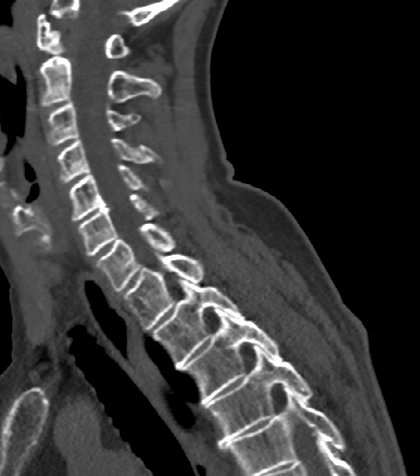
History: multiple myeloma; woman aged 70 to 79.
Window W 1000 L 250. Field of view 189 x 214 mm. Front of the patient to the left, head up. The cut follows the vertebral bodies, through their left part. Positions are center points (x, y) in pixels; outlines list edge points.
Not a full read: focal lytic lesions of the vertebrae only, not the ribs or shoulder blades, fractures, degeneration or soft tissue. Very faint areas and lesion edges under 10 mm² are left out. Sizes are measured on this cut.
Spine CT, sagittal reformat, standard (polyenergetic) image; unenhanced low-dose dual-energy scan.
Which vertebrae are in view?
Vertebrae in view: C1 to T6.
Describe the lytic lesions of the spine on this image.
6 x 4 mm osteolytic lesion, at center (61, 116).
7 x 4 mm osteolytic lesion, at center (85, 191).
13 x 5 mm osteolytic lesion, at center (142, 307).
7 x 5 mm osteolytic lesion, in 2 parts (size of the first), center (184, 343) and center (173, 328).
6 x 5 mm osteolytic lesion, at center (189, 313).
12 x 4 mm osteolytic lesion, at center (213, 375).
8 x 4 mm osteolytic lesion, at center (267, 440).